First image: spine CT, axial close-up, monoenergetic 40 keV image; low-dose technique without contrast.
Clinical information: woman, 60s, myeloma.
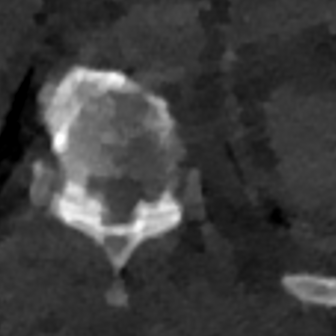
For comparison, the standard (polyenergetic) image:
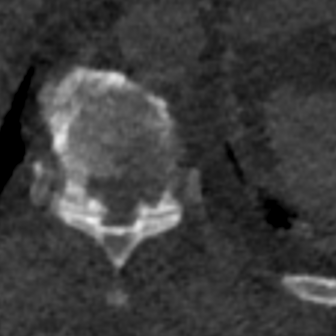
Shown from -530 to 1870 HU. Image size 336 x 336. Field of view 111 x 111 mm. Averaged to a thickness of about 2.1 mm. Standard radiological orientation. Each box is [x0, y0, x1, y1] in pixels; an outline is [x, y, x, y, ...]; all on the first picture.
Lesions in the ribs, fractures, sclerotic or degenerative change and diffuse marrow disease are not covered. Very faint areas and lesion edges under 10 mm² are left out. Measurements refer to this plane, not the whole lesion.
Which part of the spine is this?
Thoracic spine.
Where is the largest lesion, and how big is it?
Lytic lesion, 10 mm, at [141, 179, 165, 199].